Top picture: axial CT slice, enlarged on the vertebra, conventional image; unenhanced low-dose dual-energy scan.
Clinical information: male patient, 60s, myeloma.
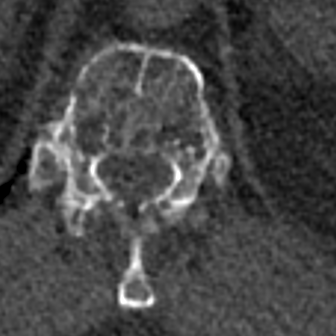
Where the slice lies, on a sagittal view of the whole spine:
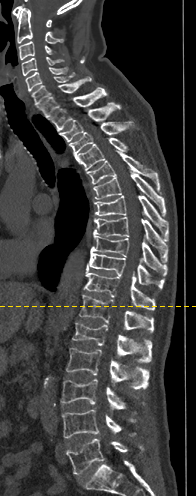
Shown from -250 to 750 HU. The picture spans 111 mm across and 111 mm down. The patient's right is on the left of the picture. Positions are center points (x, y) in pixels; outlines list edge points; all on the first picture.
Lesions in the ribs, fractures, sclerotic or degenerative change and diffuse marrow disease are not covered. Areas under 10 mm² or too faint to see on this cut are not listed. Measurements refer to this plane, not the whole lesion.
Levels in the slice: T11 and T12.
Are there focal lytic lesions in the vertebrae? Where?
15 by 10 mm focal lytic lesion, seen as 2 separate areas, of which the first was measured, center (90, 132) and center (86, 94). Focal lytic lesion, 11 by 4 mm, outline (121, 113) (125, 116) (122, 125) (117, 130) (120, 144) (116, 146) (109, 139) (109, 134) (112, 130) (112, 119). 10 by 7 mm focal lytic lesion, seen as 3 separate areas, of which the first was measured, center (127, 65), center (158, 67) and center (191, 89). Focal lytic lesion, 6 by 4 mm, at center (139, 137). Focal lytic lesion, 18 by 11 mm, outline (183, 119) (188, 122) (190, 129) (199, 133) (202, 139) (203, 155) (201, 158) (195, 157) (198, 150) (195, 146) (190, 144) (181, 146) (178, 138) (164, 140) (160, 143) (153, 138) (161, 129) (163, 122) (173, 124).
Total: five focal lytic lesions. The largest measures 18 by 11 mm.